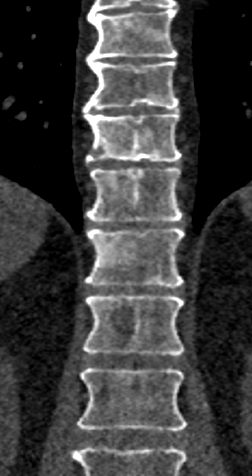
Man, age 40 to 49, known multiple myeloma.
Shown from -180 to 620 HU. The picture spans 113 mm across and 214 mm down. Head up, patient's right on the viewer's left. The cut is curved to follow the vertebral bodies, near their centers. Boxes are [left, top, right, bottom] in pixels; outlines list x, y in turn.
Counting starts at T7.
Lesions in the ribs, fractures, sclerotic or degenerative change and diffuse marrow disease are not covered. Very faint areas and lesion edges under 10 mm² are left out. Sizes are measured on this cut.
Spine CT, coronal reformat, conventional image; unenhanced low-dose dual-energy scan.
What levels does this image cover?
The image shows T7 to L3.
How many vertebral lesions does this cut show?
One focal lytic lesion.
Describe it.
- 14 x 11 mm focal lytic lesion, at [110, 306, 133, 337]; mean about 40 HU.